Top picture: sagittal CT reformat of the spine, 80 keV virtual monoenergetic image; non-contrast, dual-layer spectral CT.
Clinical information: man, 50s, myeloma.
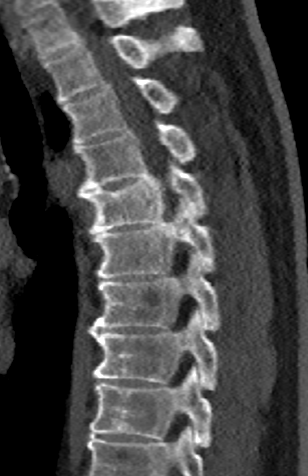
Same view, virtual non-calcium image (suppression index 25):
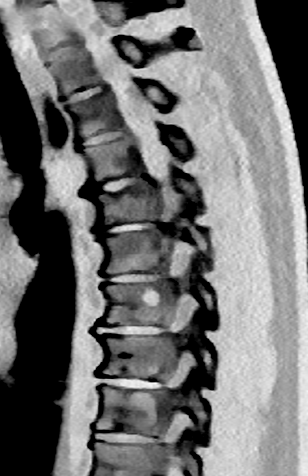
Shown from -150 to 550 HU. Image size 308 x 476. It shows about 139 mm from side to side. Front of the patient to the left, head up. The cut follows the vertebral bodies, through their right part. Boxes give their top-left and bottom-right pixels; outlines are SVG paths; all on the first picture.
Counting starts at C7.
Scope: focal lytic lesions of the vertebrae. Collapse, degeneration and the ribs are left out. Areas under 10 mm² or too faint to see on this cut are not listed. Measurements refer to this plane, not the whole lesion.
Vertebrae in view: C7 to T10.
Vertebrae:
C7: x1=16 y1=0 x2=52 y2=14; T1: x1=27 y1=0 x2=184 y2=58; T2: x1=44 y1=27 x2=202 y2=102; T3: x1=64 y1=77 x2=177 y2=142; T4: x1=75 y1=122 x2=195 y2=191; T5: x1=81 y1=165 x2=205 y2=233; T6: x1=94 y1=203 x2=212 y2=277; T7: x1=92 y1=254 x2=219 y2=330; T8: x1=92 y1=310 x2=217 y2=389; T9: x1=90 y1=367 x2=210 y2=447; T10: x1=88 y1=428 x2=202 y2=475
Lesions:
[{"label": "osteolytic lesion", "size": "1.1 x 0.8 cm", "location": "x1=105 y1=205 x2=126 y2=224"},
{"label": "osteolytic lesion", "size": "0.8 x 0.7 cm", "location": "x1=142 y1=288 x2=158 y2=305"},
{"label": "osteolytic lesion", "size": "1.3 x 0.9 cm", "location": "outline M138 393H144L147 398L154 400L155 404L151 407V411L154 413L152 416L146 417L148 412L144 406L127 405L133 398V395Z"}]